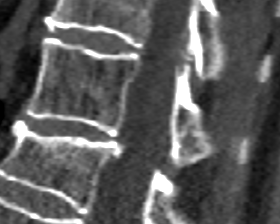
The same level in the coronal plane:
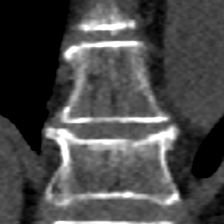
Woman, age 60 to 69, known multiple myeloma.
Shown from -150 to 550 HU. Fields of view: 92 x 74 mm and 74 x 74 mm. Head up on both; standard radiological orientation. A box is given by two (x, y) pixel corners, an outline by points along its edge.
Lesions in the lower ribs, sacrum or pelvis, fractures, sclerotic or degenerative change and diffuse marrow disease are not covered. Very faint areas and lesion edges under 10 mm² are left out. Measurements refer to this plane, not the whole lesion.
Spine CT, one level in sagittal and coronal reformats, conventional reconstruction; unenhanced low-dose dual-energy scan.
Thoracic and lumbar spine.
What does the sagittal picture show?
11 x 7 mm focal lytic lesion, outline (63, 81) (72, 91) (60, 93) (58, 105) (53, 106) (54, 102) (48, 96) (43, 99) (39, 98) (45, 88) (57, 86); attenuation near 20 HU.
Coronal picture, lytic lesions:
11 x 7 mm focal lytic lesion, outline (91, 73) (103, 74) (109, 78) (109, 80) (102, 79) (99, 82) (101, 86) (95, 94) (95, 105) (91, 105) (87, 98) (89, 91) (93, 88) (87, 81).
7 x 3 mm focal lytic lesion, at (111, 89)-(119, 109).
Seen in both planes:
The lesion at (39, 81)-(72, 106) (sagittal) is the one at (111, 89)-(119, 109) (coronal): 11 mm front to back, 3 mm side to side, 8 mm tall.